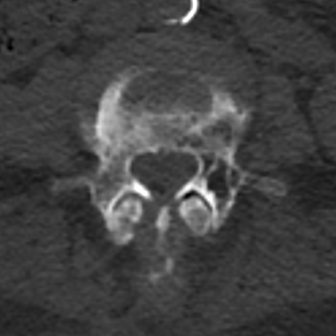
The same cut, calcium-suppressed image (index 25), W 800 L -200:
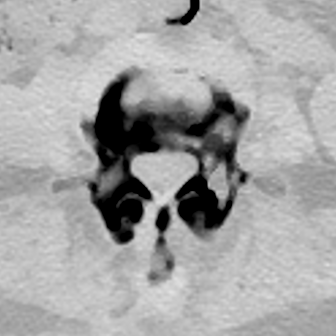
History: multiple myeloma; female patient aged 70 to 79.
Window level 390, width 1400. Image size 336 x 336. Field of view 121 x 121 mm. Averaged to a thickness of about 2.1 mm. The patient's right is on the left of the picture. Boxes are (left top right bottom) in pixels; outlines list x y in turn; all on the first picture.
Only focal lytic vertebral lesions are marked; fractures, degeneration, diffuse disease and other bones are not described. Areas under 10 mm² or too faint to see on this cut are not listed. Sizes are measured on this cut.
First image: axial CT slice, enlarged on the vertebra, conventional image; unenhanced low-dose dual-energy scan.
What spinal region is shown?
Region: lumbar spine.
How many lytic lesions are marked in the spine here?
One focal lytic lesion.
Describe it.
- 12 x 6 mm focal lytic lesion, outline (221 164 225 172 224 197 221 197 210 186 210 178); attenuation near -90 HU.